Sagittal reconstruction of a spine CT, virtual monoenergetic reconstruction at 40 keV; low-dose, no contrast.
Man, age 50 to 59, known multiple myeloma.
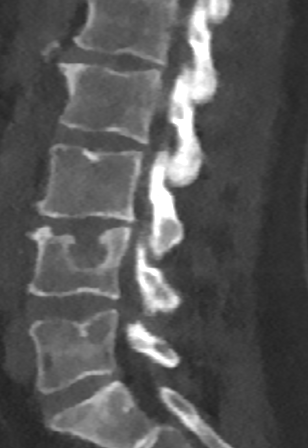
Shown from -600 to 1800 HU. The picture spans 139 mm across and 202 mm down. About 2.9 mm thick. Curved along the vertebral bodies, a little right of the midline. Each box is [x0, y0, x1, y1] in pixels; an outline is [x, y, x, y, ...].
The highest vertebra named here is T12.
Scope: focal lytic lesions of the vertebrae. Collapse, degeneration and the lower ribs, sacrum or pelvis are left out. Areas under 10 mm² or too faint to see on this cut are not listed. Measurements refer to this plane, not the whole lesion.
Vertebrae in view: T12 to L5.
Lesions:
| Label | Size on this cut | Position |
|---|---|---|
| focal lytic lesion | 10 mm | [43, 353, 52, 374] |